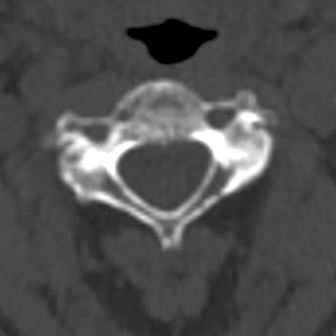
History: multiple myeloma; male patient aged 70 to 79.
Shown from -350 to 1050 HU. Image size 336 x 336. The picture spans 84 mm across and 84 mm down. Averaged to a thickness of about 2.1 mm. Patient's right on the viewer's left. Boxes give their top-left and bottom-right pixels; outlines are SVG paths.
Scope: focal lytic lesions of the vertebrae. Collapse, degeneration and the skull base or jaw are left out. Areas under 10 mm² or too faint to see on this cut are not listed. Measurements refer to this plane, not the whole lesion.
Transverse CT image centered on the spine, standard (polyenergetic) image; low-dose technique without contrast.
Cervical spine.
The vertebra's cross-section is at x1=45 y1=82 x2=274 y2=249.
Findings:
No lytic lesion was outlined on this cut.